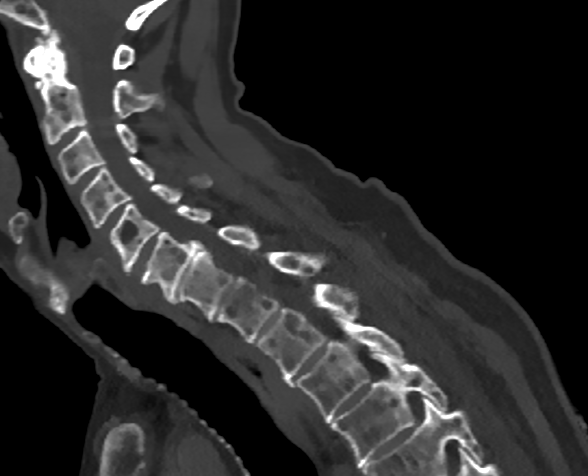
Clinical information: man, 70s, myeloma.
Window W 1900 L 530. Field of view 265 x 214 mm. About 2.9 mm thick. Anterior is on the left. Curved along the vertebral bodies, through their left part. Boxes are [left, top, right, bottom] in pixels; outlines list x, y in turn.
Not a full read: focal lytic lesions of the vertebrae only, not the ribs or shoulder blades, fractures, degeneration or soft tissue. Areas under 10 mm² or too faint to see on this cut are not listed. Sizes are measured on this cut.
Spine CT, sagittal reformat, monoenergetic 40 keV image; low-dose, no contrast.
Vertebrae in view: C1 to T6.
Findings:
[{"label": "osteolytic lesion", "size": "14 x 5 mm", "location": "[50, 96, 71, 121]"},
{"label": "osteolytic lesion", "size": "6 x 4 mm", "location": "[63, 151, 75, 160]"},
{"label": "osteolytic lesion", "size": "4 x 3 mm", "location": "[96, 200, 103, 207]"},
{"label": "osteolytic lesion", "size": "4 x 3 mm", "location": "[115, 194, 123, 202]"},
{"label": "osteolytic lesion", "size": "11 x 8 mm", "location": "[120, 220, 138, 243]"},
{"label": "osteolytic lesion", "size": "5 x 4 mm", "location": "[261, 300, 270, 308]"},
{"label": "osteolytic lesion", "size": "15 x 7 mm", "location": "outline [288, 314, 294, 315, 298, 319, 294, 328, 296, 331, 307, 331, 309, 333, 310, 338, 308, 341, 299, 335, 292, 334, 287, 329, 284, 324]"},
{"label": "osteolytic lesion", "size": "10 x 5 mm", "location": "seen as 2 separate areas, of which the first was measured, [315, 390, 331, 408] and [345, 379, 353, 389]"},
{"label": "osteolytic lesion", "size": "20 x 12 mm", "location": "outline [357, 411, 361, 411, 364, 414, 364, 417, 359, 421, 364, 431, 368, 432, 369, 428, 374, 428, 379, 432, 379, 438, 374, 438, 372, 444, 367, 444, 363, 440, 361, 433, 352, 425, 344, 430, 339, 426, 339, 421, 341, 419, 346, 418]"},
{"label": "osteolytic lesion", "size": "6 x 4 mm", "location": "[373, 402, 384, 413]"},
{"label": "osteolytic lesion", "size": "8 x 6 mm", "location": "[387, 455, 405, 467]"}]